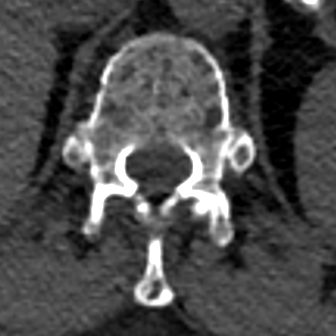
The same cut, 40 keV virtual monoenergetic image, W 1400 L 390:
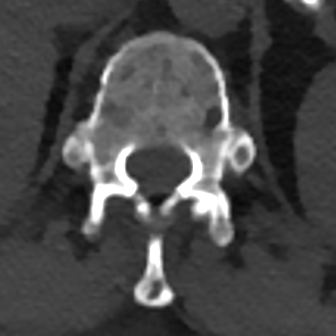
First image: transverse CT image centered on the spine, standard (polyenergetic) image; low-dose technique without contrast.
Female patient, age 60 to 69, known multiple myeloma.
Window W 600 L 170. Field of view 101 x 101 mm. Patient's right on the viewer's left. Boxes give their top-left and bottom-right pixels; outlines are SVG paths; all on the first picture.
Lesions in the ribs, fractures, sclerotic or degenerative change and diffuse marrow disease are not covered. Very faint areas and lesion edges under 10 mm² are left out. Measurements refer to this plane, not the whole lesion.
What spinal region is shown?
Region: thoracic spine.
Levels in the slice: T11 and T12.
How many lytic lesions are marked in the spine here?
Two lytic lesions.
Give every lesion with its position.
- Lytic lesion, 9 x 7 mm, at x1=101 y1=103 x2=130 y2=127.
- Lytic lesion, 8 x 5 mm, at x1=203 y1=106 x2=221 y2=132.